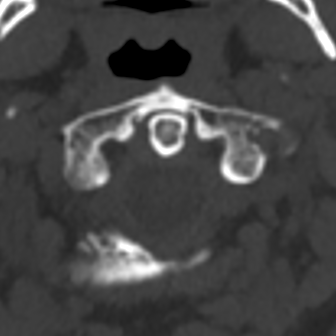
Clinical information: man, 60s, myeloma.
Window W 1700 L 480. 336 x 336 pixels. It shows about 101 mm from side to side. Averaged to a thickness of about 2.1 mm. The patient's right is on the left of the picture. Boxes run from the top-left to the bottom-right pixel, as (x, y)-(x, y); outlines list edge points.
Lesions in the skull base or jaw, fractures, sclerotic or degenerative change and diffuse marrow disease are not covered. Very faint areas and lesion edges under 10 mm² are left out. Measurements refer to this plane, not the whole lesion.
Axial CT of the spine, zoomed in, standard (polyenergetic) image; low-dose, no contrast.
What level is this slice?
Levels in the slice: C1 and C2.
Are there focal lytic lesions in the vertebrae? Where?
No lytic lesion was outlined on this cut.